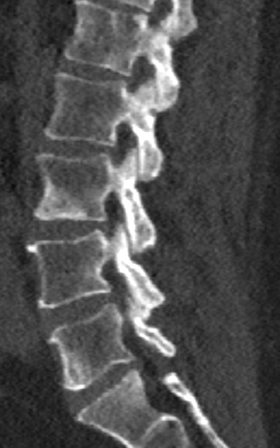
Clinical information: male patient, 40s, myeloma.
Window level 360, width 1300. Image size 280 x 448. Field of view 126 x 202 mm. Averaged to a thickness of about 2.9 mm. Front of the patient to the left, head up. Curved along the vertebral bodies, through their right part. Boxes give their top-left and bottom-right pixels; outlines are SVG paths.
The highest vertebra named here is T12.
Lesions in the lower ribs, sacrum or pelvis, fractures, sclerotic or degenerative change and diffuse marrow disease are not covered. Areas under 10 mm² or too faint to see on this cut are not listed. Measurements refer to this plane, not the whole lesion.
Sagittal reconstruction of a spine CT, standard (polyenergetic) image; unenhanced low-dose dual-energy scan.
Levels shown: T12 to L5.
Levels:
T12: x1=117 y1=0 x2=196 y2=38
L1: x1=63 y1=0 x2=179 y2=110
L2: x1=46 y1=73 x2=162 y2=180
L3: x1=35 y1=149 x2=155 y2=251
L4: x1=27 y1=225 x2=164 y2=318
L5: x1=50 y1=305 x2=175 y2=390
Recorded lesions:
Osteolytic lesion, 5 x 3 mm, at x1=96 y1=28 x2=104 y2=35.